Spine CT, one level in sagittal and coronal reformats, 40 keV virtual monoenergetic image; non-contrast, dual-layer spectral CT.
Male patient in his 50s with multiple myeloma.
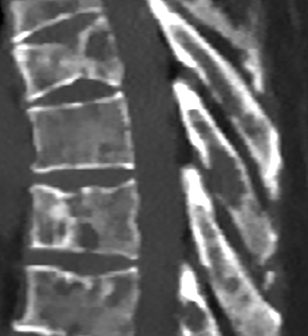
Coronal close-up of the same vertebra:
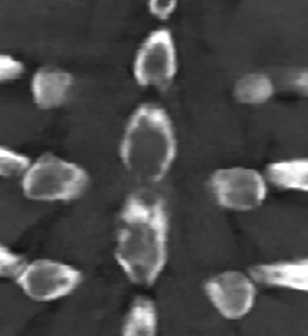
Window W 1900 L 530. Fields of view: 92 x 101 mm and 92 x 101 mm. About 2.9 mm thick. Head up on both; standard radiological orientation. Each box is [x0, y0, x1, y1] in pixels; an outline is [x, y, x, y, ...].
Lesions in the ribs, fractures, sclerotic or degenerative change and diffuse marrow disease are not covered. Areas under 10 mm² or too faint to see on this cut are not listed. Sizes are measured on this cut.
The pictures show the thoracic spine.
Centered on T7. Also in view: T5, T6, T8 and T9.
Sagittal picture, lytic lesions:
Partly visible lytic lesion, at [45, 0, 74, 18]. Lytic lesion, 5 by 4 mm, at [36, 76, 52, 88]. Lytic lesion, 9 by 8 mm, at [85, 31, 110, 60]. 9 by 5 mm lytic lesion, at [37, 144, 62, 164]. Lytic lesion, 9 by 6 mm, seen as 3 separate areas, of which the first was measured, [76, 222, 97, 248], [37, 216, 52, 242] and [69, 197, 89, 216]. Lytic lesion, 10 by 6 mm, seen as 3 separate areas, of which the first was measured, [108, 277, 131, 306], [55, 281, 81, 294] and [66, 323, 81, 335]. 9 by 6 mm lytic lesion, at [180, 302, 205, 330].
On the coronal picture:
Lytic lesion, 9 by 8 mm, at [131, 148, 159, 174].